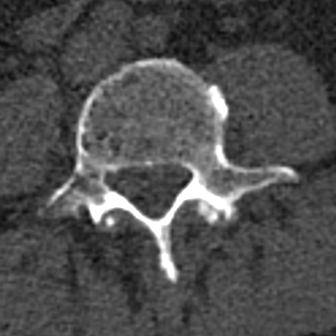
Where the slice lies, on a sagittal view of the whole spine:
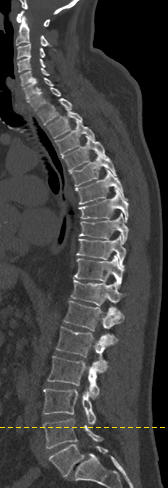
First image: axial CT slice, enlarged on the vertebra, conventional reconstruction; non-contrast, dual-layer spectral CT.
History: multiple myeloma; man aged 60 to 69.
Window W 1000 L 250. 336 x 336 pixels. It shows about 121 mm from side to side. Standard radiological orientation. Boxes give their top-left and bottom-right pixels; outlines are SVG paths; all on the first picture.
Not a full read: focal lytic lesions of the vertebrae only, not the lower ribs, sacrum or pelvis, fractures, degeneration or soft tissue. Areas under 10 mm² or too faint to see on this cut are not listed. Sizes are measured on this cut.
The slice cuts parts of L3 and L4.
The vertebra's cross-section is at x1=41 y1=59 x2=295 y2=280.
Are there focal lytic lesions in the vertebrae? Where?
| Finding | Size | Location |
|---|---|---|
| focal osteolytic lesion | 6 x 3 mm | x1=122 y1=75 x2=136 y2=85 |